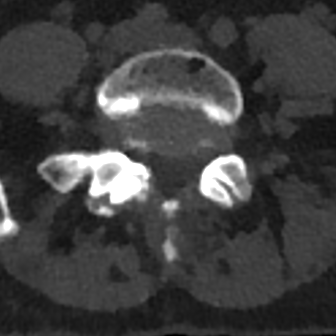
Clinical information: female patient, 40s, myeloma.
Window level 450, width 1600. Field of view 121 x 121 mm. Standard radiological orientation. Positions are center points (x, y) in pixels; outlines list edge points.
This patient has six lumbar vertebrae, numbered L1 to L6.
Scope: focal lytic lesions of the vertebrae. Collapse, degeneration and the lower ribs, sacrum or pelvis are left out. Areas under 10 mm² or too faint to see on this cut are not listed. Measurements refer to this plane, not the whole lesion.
Axial CT slice, enlarged on the vertebra, monoenergetic 40 keV image; unenhanced low-dose dual-energy scan.
Region: lumbar spine.
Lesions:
Lytic lesion, 7 x 5 mm, at center (195, 65).